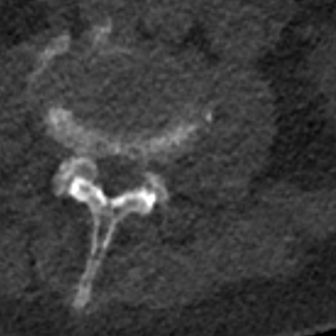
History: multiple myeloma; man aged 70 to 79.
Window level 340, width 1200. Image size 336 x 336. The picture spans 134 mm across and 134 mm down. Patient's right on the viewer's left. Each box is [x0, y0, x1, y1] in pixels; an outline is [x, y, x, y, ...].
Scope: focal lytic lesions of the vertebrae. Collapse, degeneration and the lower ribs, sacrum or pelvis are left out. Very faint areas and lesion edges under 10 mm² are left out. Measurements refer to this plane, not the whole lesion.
Transverse CT image centered on the spine, conventional image; low-dose, no contrast.
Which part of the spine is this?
The slice lies in the lumbar spine.
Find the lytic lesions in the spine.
No lytic lesion was outlined on this cut.